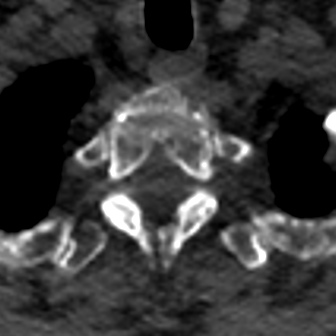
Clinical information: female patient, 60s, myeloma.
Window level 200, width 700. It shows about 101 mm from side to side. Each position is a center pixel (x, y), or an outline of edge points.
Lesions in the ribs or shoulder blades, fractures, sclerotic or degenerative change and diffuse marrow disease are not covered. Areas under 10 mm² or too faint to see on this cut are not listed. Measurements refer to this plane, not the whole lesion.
Spine CT, axial close-up, conventional image; non-contrast, dual-layer spectral CT.
Cervical and thoracic spine.
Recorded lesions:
7 x 5 mm lytic lesion, outline (188, 141) (198, 145) (198, 152) (190, 162) (178, 155) (178, 151).